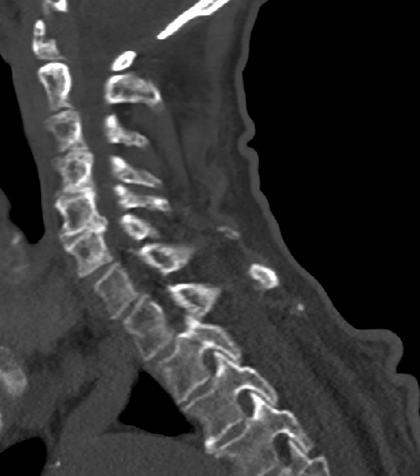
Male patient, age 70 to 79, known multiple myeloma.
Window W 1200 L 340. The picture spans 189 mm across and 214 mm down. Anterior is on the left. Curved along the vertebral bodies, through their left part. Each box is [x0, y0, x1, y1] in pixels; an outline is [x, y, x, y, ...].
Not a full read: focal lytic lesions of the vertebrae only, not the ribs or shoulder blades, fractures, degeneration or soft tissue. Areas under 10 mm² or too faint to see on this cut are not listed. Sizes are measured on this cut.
Sagittal CT reformat of the spine, standard (polyenergetic) image; low-dose technique without contrast.
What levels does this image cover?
The image shows C1 to T5.
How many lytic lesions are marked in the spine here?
Five focal osteolytic lesions.
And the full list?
6 x 5 mm focal osteolytic lesion, at [56, 123, 68, 134].
7 x 4 mm focal osteolytic lesion, at [68, 209, 78, 223].
6 x 4 mm focal osteolytic lesion, at [79, 248, 87, 258].
10 x 6 mm focal osteolytic lesion, at [132, 309, 150, 327].
10 x 8 mm focal osteolytic lesion, at [140, 330, 159, 350].